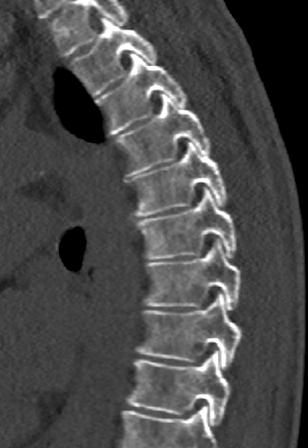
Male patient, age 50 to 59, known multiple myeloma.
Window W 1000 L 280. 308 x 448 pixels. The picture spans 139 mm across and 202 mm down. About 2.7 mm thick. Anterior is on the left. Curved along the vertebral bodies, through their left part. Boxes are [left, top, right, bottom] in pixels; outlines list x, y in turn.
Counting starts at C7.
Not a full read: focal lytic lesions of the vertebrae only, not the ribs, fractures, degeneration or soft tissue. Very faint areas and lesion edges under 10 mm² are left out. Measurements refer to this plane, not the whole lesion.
Spine CT, sagittal reformat, conventional image; low-dose technique without contrast.
Levels shown: C7 to T10.
Lesions:
[{"label": "focal lytic lesion", "size": "0.5 x 0.3 cm", "location": "[136, 79, 146, 85]"},
{"label": "focal lytic lesion", "size": "0.6 x 0.4 cm", "location": "[192, 343, 203, 352]"},
{"label": "focal lytic lesion", "size": "1.1 x 0.6 cm", "location": "[151, 368, 174, 380]"}]